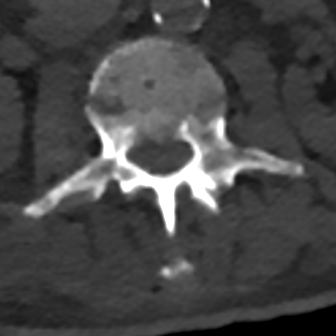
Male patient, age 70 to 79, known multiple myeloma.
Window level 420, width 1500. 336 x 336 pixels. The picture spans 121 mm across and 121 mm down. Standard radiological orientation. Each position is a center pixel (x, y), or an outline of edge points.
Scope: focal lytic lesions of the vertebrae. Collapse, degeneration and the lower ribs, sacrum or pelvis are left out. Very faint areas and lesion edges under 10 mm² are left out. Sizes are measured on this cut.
Axial CT of the spine, zoomed in, monoenergetic 40 keV image; non-contrast, dual-layer spectral CT.
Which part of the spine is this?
Region: lumbar spine.
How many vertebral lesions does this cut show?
One osteolytic lesion.
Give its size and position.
- 1.4 x 0.8 cm osteolytic lesion, outline (92, 93) (120, 97) (125, 106) (125, 112) (123, 114) (91, 112) (90, 96).